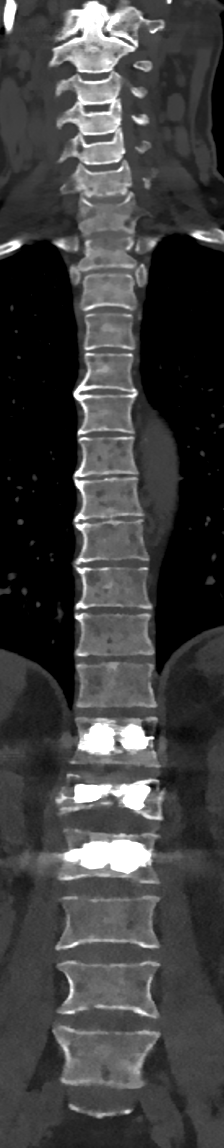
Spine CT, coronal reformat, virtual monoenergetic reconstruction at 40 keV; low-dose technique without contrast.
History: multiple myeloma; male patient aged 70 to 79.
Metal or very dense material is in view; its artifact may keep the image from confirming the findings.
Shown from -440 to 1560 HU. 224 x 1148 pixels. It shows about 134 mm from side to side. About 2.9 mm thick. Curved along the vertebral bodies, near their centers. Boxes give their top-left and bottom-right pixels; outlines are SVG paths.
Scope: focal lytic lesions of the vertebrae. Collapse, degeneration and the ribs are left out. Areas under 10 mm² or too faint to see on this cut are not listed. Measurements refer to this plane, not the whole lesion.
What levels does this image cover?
The image shows C1 to L5.
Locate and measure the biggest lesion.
10 x 4 mm focal osteolytic lesion, at x1=83 y1=208 x2=95 y2=219.
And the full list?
8 x 5 mm focal osteolytic lesion, at x1=76 y1=141 x2=83 y2=153.
10 x 4 mm focal osteolytic lesion, at x1=83 y1=208 x2=95 y2=219.
5 x 3 mm focal osteolytic lesion, at x1=94 y1=257 x2=100 y2=263.
4 x 3 mm focal osteolytic lesion, at x1=92 y1=326 x2=98 y2=332.
5 x 4 mm focal osteolytic lesion, at x1=115 y1=441 x2=122 y2=447.
6 x 4 mm focal osteolytic lesion, at x1=96 y1=490 x2=103 y2=497.
5 x 3 mm focal osteolytic lesion, at x1=88 y1=540 x2=95 y2=544.
5 x 4 mm focal osteolytic lesion, at x1=76 y1=983 x2=82 y2=990.